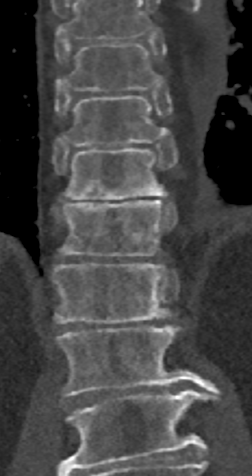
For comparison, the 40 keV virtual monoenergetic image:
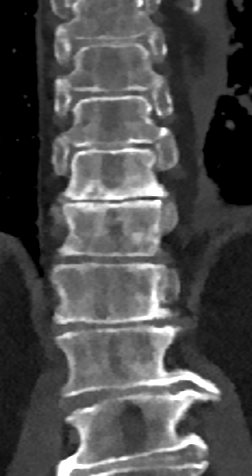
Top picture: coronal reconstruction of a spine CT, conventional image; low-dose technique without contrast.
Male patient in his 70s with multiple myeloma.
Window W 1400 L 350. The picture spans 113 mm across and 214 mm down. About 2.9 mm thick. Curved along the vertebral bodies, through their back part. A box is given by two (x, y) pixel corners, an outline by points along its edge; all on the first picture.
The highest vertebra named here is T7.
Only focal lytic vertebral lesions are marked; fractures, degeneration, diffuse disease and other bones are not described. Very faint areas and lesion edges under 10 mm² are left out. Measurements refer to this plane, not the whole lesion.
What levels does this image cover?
Vertebrae in view: T7 to L3.
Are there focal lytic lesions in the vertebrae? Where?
Osteolytic lesion, 8 x 5 mm, at (126, 404)-(142, 417).